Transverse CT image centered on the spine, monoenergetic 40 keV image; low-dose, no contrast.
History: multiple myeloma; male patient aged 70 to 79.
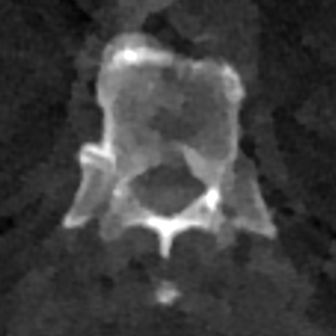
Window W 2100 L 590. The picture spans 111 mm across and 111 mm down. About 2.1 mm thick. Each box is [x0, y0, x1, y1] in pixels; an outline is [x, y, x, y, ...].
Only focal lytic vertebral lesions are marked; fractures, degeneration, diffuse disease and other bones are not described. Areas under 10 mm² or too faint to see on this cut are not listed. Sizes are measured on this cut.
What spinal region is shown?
The slice lies in the thoracic spine.
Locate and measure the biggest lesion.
15 x 10 mm focal osteolytic lesion, outline [158, 107, 164, 107, 170, 115, 191, 125, 194, 135, 164, 141, 160, 132, 150, 127].
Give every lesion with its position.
15 x 10 mm focal osteolytic lesion, outline [158, 107, 164, 107, 170, 115, 191, 125, 194, 135, 164, 141, 160, 132, 150, 127].
5 x 4 mm focal osteolytic lesion, at [163, 68, 176, 79].